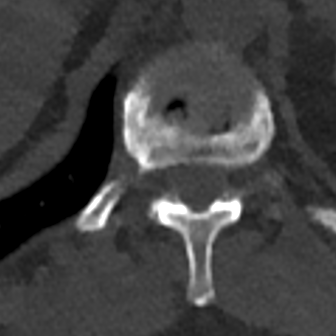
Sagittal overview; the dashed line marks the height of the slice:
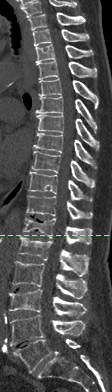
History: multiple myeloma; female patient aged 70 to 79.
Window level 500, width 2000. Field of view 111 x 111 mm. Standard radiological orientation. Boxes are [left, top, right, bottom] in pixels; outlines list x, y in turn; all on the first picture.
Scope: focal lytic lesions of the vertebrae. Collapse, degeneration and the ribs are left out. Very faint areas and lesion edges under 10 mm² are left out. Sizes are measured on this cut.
First image: axial CT of the spine, zoomed in, monoenergetic 40 keV image; non-contrast, dual-layer spectral CT.
Level: T12.
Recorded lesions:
No focal lytic lesion is marked on this image.